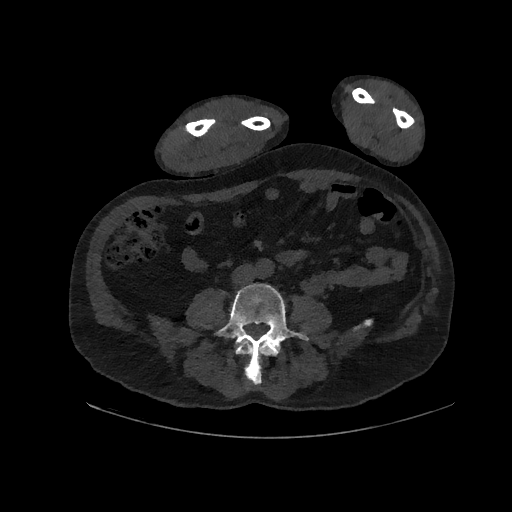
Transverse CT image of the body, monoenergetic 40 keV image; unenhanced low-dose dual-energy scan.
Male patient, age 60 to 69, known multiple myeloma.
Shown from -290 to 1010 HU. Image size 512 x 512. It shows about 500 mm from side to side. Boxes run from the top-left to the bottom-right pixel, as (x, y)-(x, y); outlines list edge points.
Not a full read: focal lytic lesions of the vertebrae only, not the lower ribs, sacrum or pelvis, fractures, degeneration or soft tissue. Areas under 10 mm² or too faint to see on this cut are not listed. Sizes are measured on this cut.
Lumbar spine.
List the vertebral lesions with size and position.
No lytic lesion was outlined on this cut.